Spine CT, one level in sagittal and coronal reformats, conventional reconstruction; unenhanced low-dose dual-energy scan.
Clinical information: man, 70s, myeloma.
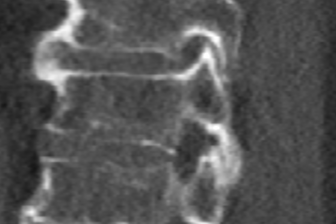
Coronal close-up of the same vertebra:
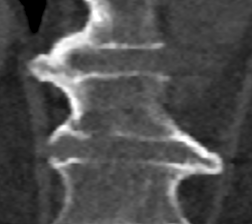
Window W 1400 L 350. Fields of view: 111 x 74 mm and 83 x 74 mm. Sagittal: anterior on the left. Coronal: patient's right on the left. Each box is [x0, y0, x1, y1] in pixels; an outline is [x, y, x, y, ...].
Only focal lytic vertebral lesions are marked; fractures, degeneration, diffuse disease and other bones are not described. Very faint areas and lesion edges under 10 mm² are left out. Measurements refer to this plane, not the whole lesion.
Thoracic spine.
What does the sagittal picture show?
9 x 7 mm osteolytic lesion, at [81, 19, 103, 43]; mean about 70 HU. Osteolytic lesion, partly shown, at [137, 0, 175, 27]; mean about 30 HU. Osteolytic lesion, 10 x 8 mm, at [61, 101, 86, 130]; mean about 10 HU.
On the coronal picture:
Osteolytic lesion, partly shown, at [111, 0, 127, 9]. 10 x 7 mm osteolytic lesion, at [83, 109, 109, 131]; mean about 20 HU. 6 x 5 mm osteolytic lesion, in 2 parts (size of the first), [124, 106, 141, 122] and [128, 76, 141, 90]. 12 x 7 mm osteolytic lesion, at [136, 191, 171, 211]; mean about 70 HU.
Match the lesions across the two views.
The lesion at [61, 101, 86, 130] (sagittal) is the one at [83, 109, 109, 131] (coronal): 8 mm front to back, 9 mm side to side, 10 mm tall.